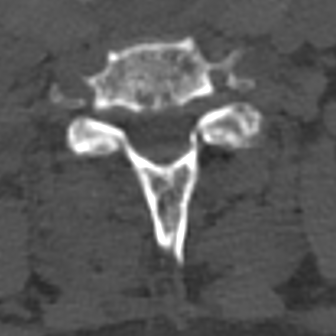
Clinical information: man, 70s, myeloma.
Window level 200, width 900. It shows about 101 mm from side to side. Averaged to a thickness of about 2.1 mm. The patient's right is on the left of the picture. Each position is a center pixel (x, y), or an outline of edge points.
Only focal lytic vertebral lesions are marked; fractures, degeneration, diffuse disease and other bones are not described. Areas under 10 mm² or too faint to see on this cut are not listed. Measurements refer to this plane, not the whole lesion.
Axial CT of the spine, zoomed in, monoenergetic 80 keV image; low-dose, no contrast.
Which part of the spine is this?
The slice lies in the cervical spine.
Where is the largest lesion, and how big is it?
8 by 5 mm focal lytic lesion, in 2 parts (size of the first), center (181, 71) and center (170, 57).
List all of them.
6 by 4 mm focal lytic lesion, at center (144, 97).
8 by 5 mm focal lytic lesion, in 2 parts (size of the first), center (181, 71) and center (170, 57).